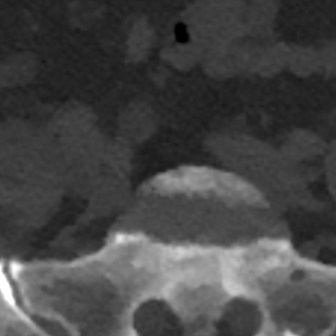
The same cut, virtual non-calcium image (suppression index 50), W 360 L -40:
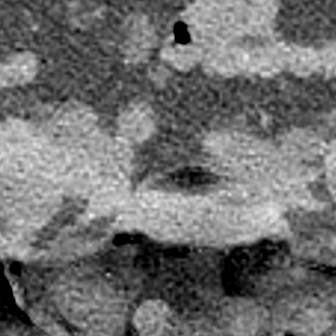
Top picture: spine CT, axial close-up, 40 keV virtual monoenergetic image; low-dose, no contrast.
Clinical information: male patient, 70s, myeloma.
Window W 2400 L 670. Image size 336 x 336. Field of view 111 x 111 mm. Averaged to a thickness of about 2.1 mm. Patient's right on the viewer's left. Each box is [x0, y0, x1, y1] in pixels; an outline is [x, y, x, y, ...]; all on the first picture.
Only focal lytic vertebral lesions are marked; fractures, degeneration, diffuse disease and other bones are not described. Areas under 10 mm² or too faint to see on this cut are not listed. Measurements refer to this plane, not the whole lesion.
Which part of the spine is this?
Region: lumbar spine.
Vertebra: [157, 167, 257, 198].
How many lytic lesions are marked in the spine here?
No lytic lesion was outlined on this cut.